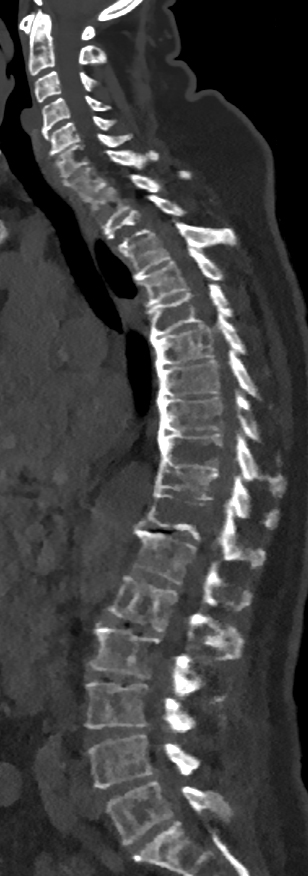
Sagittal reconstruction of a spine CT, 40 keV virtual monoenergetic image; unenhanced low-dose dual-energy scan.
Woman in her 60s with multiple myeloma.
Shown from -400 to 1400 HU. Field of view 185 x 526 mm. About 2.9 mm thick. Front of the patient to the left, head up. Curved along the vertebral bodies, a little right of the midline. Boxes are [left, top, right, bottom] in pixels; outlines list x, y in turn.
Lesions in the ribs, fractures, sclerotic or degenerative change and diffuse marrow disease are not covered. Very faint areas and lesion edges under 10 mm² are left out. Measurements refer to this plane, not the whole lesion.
Levels shown: C1 to L5.
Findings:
- Lytic lesion, 0.9 x 0.6 cm, at [33, 42, 42, 55].
- Lytic lesion, 0.9 x 0.8 cm, at [73, 148, 85, 161].
- Lytic lesion, 1.5 x 1.0 cm, at [95, 201, 116, 222].
- Lytic lesion, 2.1 x 0.8 cm, outline [135, 219, 141, 219, 144, 227, 141, 230, 136, 231, 131, 236, 124, 237, 120, 242, 115, 241, 116, 230, 124, 225, 135, 225].
- Lytic lesion, 0.7 x 0.5 cm, at [138, 258, 148, 267].
- Lytic lesion, 0.6 x 0.4 cm, at [152, 287, 158, 295].
- Lytic lesion, 0.6 x 0.3 cm, at [167, 271, 175, 276].
- Lytic lesion, 2.8 x 1.1 cm, outline [190, 300, 195, 301, 195, 305, 191, 306, 195, 309, 192, 310, 187, 317, 173, 322, 163, 330, 157, 327, 156, 323, 162, 315, 162, 312, 166, 308, 176, 307].
- Lytic lesion, 0.8 x 0.6 cm, at [167, 348, 177, 360].
- Lytic lesion, 0.7 x 0.4 cm, at [202, 333, 208, 344].
- Lytic lesion, 0.6 x 0.5 cm, at [179, 415, 187, 423].
- Lytic lesion, 0.5 x 0.3 cm, at [198, 407, 203, 414].
- Lytic lesion, 0.7 x 0.5 cm, at [210, 416, 219, 423].
- Lytic lesion, 2.7 x 1.4 cm, outline [182, 440, 199, 441, 202, 445, 214, 443, 216, 445, 216, 454, 207, 459, 203, 464, 188, 463, 185, 461, 179, 462, 172, 452, 174, 447].
- Lytic lesion, 1.3 x 0.7 cm, at [162, 474, 182, 485].
- Lytic lesion, 2.7 x 1.6 cm, outline [164, 497, 182, 500, 189, 505, 196, 506, 197, 514, 195, 523, 183, 522, 171, 524, 169, 521, 162, 523, 156, 517, 156, 501].
- Lytic lesion, 1.8 x 1.2 cm, at [161, 539, 191, 558].
- Lytic lesion, 1.5 x 0.9 cm, seen as 3 separate areas, of which the first was measured, [136, 595, 151, 619], [118, 584, 133, 608] and [158, 604, 169, 616].
- Lytic lesion, 3.1 x 1.8 cm, outline [112, 634, 115, 637, 126, 635, 127, 639, 135, 644, 138, 641, 153, 642, 155, 648, 150, 656, 149, 669, 141, 669, 136, 661, 137, 657, 133, 654, 126, 656, 125, 661, 122, 661, 119, 652, 112, 652, 112, 649, 108, 645, 108, 640].
- Lytic lesion, 2.3 x 2.0 cm, outline [104, 688, 105, 691, 110, 695, 117, 693, 120, 697, 119, 703, 124, 710, 118, 715, 113, 715, 114, 711, 112, 707, 110, 705, 105, 705, 104, 711, 99, 717, 99, 723, 93, 723, 92, 705, 94, 699, 97, 700, 99, 698, 98, 696, 94, 695, 94, 691, 96, 690, 101, 692].
- Lytic lesion, 1.4 x 0.6 cm, at [97, 760, 106, 783].
- Lytic lesion, 2.4 x 1.5 cm, outline [148, 787, 152, 787, 155, 792, 155, 803, 153, 808, 156, 809, 156, 811, 153, 808, 148, 808, 146, 811, 148, 813, 149, 819, 146, 819, 141, 825, 138, 823, 132, 814, 131, 810, 134, 806, 133, 803, 135, 799, 138, 802, 140, 802, 142, 799, 144, 801, 149, 798].